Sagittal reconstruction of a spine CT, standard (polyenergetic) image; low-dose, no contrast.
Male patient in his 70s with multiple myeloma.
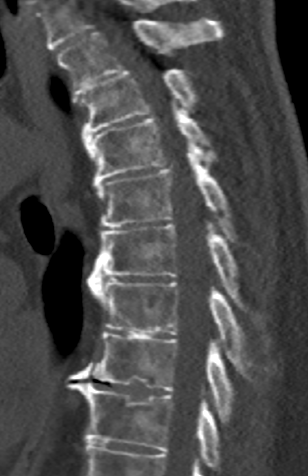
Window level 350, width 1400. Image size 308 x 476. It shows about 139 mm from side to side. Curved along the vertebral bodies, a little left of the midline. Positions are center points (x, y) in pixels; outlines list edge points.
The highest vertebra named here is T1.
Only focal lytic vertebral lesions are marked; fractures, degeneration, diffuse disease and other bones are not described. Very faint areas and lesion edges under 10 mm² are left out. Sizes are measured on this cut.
Levels shown: T1 to T10.
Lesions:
Focal osteolytic lesion, 5 by 3 mm, at center (54, 9).
Focal osteolytic lesion, 6 by 4 mm, at center (101, 116).
Focal osteolytic lesion, 10 by 6 mm, at center (114, 141).
Focal osteolytic lesion, 10 by 8 mm, at center (124, 211).
Focal osteolytic lesion, 13 by 7 mm, at center (120, 256).
Focal osteolytic lesion, 5 by 4 mm, at center (166, 262).
Focal osteolytic lesion, 6 by 4 mm, at center (151, 301).
Focal osteolytic lesion, 5 by 4 mm, at center (168, 299).
Focal osteolytic lesion, 8 by 6 mm, at center (124, 350).
Focal osteolytic lesion, 18 by 11 mm, at center (111, 416).
Focal osteolytic lesion, 5 by 3 mm, at center (161, 418).
Focal osteolytic lesion, partly visible, at center (114, 466).